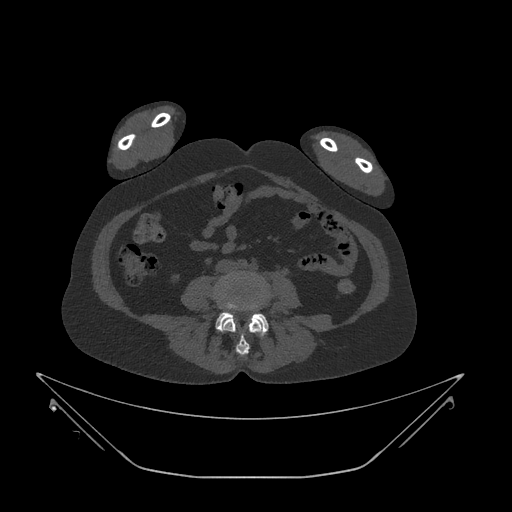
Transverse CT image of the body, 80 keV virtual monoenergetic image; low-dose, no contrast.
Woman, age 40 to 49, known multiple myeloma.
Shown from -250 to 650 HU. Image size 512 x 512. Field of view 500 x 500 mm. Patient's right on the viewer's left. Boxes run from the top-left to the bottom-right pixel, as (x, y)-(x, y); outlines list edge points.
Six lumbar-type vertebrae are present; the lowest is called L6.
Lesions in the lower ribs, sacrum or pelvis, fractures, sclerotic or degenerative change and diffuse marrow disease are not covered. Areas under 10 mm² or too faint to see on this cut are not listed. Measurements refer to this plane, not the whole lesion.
Lumbar spine.
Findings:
No focal lytic lesion is marked on this image.